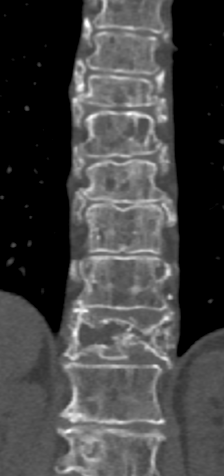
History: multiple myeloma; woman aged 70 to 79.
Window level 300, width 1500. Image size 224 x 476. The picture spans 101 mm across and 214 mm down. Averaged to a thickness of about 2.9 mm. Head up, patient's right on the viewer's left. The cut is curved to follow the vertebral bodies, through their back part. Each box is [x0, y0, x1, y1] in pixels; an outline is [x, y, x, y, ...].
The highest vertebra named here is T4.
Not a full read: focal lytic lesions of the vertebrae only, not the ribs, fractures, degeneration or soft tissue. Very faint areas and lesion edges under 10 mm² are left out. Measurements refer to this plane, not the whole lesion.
Spine CT, coronal reformat, conventional image; non-contrast, dual-layer spectral CT.
The image shows T4 to L1.
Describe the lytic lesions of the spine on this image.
- Partly shown osteolytic lesion, at [130, 0, 141, 11].
- 5 x 4 mm osteolytic lesion, at [84, 143, 92, 152].
- 12 x 9 mm osteolytic lesion, at [126, 119, 148, 142].
- 5 x 3 mm osteolytic lesion, at [106, 178, 113, 188].
- 5 x 2 mm osteolytic lesion, at [121, 185, 126, 194].
- 8 x 4 mm osteolytic lesion, at [142, 180, 150, 197].
- 14 x 9 mm osteolytic lesion, in 2 parts (size of the first), [114, 260, 134, 288] and [112, 292, 126, 303].
- 6 x 4 mm osteolytic lesion, at [155, 265, 163, 276].
- 10 x 6 mm osteolytic lesion, at [79, 325, 93, 346].
- 4 x 3 mm osteolytic lesion, at [87, 403, 94, 411].
- 4 x 3 mm osteolytic lesion, at [75, 457, 83, 465].
- Partly shown osteolytic lesion, at [137, 442, 150, 475].